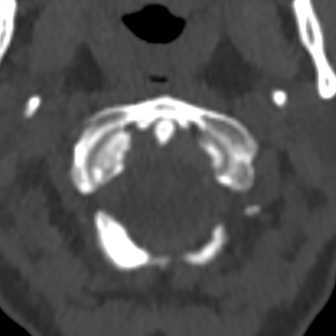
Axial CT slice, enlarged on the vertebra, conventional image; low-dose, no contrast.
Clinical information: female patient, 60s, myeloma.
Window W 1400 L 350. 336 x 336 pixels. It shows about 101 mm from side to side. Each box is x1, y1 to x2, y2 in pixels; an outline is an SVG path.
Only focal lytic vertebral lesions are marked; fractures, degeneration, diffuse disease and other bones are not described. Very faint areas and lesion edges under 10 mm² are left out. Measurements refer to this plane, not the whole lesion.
Levels in the slice: C1 and C2.
Lesions:
No focal lytic lesion is marked on this image.